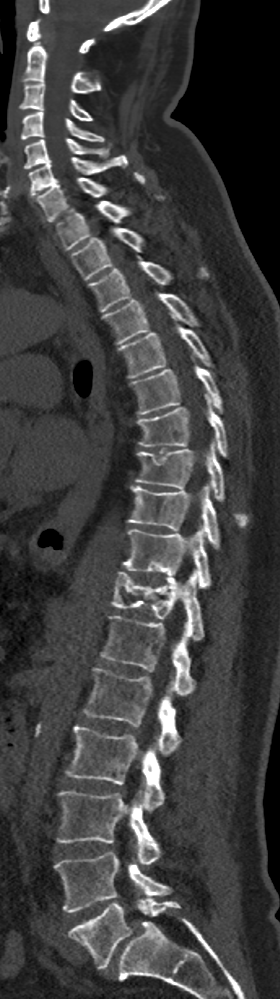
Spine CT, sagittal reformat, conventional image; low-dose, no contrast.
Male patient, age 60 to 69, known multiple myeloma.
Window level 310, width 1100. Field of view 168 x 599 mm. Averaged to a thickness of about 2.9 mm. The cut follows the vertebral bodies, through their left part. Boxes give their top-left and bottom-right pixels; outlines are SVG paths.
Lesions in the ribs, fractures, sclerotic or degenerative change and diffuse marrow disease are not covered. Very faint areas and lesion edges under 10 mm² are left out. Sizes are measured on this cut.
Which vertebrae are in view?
The image shows C1 to L5.
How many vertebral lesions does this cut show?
Five osteolytic lesions.
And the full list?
1.1 x 0.4 cm osteolytic lesion, at x1=76 y1=258 x2=88 y2=272.
0.7 x 0.5 cm osteolytic lesion, at x1=172 y1=431 x2=179 y2=440.
1.1 x 0.4 cm osteolytic lesion, at x1=156 y1=497 x2=162 y2=514.
1.5 x 0.9 cm osteolytic lesion, in 2 parts (size of the first), x1=120 y1=587 x2=142 y2=605 and x1=157 y1=594 x2=165 y2=599; about 30 HU inside.
0.5 x 0.4 cm osteolytic lesion, at x1=97 y1=803 x2=103 y2=809.